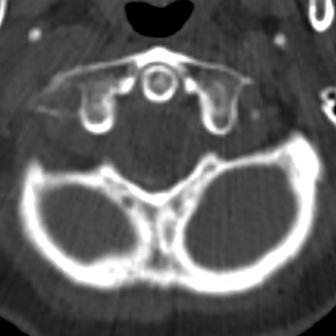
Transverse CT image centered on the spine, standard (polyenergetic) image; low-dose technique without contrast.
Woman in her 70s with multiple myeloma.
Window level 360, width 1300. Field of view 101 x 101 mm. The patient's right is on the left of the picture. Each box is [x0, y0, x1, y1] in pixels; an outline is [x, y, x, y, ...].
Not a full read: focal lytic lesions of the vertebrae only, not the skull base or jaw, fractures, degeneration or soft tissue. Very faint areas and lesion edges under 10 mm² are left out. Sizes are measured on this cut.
The slice cuts parts of C1 and C2.
The vertebra's cross-section is at [30, 47, 251, 133].
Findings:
No lytic lesion was outlined on this cut.